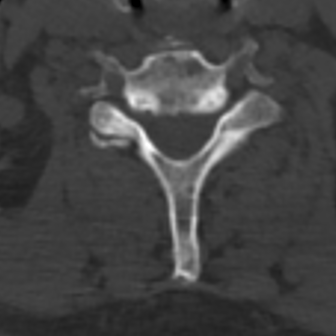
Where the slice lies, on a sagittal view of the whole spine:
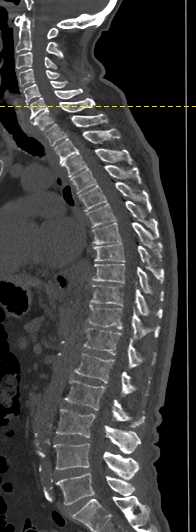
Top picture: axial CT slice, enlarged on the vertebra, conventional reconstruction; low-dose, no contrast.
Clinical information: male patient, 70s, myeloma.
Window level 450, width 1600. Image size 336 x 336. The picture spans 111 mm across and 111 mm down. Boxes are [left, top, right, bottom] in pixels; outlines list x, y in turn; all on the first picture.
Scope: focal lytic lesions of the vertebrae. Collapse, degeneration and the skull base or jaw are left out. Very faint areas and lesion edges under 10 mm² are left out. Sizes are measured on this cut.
The slice cuts parts of C6 and C7.
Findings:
[{"label": "focal lytic lesion", "size": "5 x 5 mm", "location": "[187, 60, 201, 74]"}]